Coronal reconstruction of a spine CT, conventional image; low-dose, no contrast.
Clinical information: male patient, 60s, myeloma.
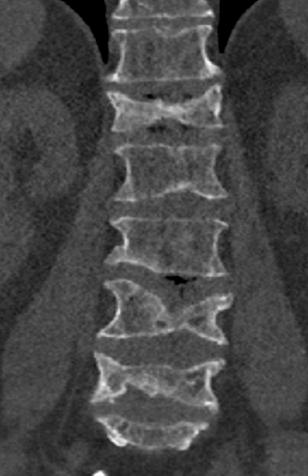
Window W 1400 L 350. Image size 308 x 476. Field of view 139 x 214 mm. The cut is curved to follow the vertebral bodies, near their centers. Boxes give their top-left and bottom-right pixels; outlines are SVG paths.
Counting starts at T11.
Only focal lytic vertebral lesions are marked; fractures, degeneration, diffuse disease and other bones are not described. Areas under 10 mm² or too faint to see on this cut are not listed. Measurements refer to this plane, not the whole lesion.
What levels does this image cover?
Vertebrae in view: T11 to L5.
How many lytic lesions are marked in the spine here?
Four focal lytic lesions.
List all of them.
Focal lytic lesion, 2.6 x 1.6 cm, seen as 2 separate areas, of which the first was measured, outline M162 220L171 223L169 228L171 234V263L168 265L164 263L161 255V249L165 240L162 239L160 234L158 236H155L154 233L152 234L151 244L149 237L145 239V242L144 235L142 234L137 240L135 238V231H131L133 229L134 221L139 223L147 221L149 225L151 222L153 228L157 222Z and x1=187 y1=219 x2=215 y2=261.
Focal lytic lesion, 1.8 x 1.1 cm, seen as 3 separate areas, of which the first was measured, x1=120 y1=294 x2=145 y2=332, x1=146 y1=313 x2=151 y2=334 and x1=157 y1=321 x2=165 y2=326.
Focal lytic lesion, 0.7 x 0.4 cm, at x1=190 y1=316 x2=204 y2=325.
Focal lytic lesion, 0.8 x 0.6 cm, seen as 2 separate areas, of which the first was measured, x1=166 y1=369 x2=178 y2=385 and x1=186 y1=373 x2=195 y2=379.